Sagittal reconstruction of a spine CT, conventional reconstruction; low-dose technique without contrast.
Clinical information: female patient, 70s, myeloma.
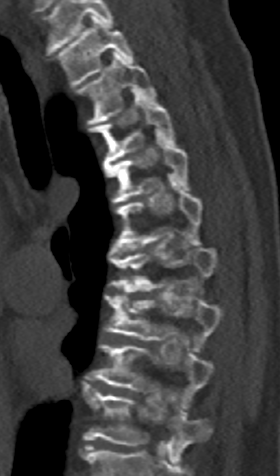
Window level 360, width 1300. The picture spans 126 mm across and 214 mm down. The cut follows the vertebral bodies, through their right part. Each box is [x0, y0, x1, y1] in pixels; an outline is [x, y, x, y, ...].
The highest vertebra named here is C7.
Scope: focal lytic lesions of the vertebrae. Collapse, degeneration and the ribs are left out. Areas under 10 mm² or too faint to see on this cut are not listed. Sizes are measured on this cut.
The image shows C7 to T11.
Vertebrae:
C7: [35, 0, 54, 12]
T1: [46, 0, 112, 54]
T2: [59, 17, 132, 85]
T3: [79, 53, 156, 123]
T4: [92, 93, 175, 165]
T5: [105, 133, 188, 202]
T6: [111, 176, 201, 253]
T7: [111, 248, 216, 292]
T8: [107, 296, 221, 351]
T9: [87, 346, 214, 407]
T10: [83, 384, 211, 462]
T11: [85, 442, 193, 475]
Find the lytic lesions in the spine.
8 mm focal osteolytic lesion, seen as 2 separate areas, of which the first was measured, [118, 69, 132, 82] and [137, 73, 145, 87]. 6 mm focal osteolytic lesion, at [129, 327, 141, 332].
In all, two focal osteolytic lesions on this image. Largest: 8 mm.